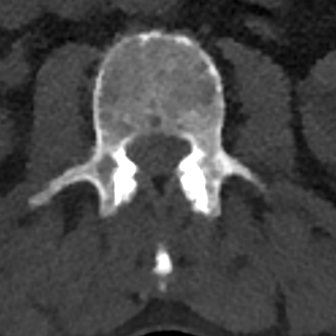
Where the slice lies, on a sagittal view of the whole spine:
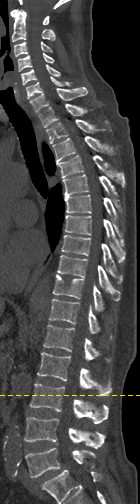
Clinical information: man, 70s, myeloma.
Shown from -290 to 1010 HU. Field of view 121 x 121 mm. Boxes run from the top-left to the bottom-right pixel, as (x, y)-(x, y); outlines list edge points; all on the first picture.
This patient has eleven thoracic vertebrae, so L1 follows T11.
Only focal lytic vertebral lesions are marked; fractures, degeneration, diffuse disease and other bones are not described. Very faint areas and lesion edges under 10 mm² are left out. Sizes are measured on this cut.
Top picture: spine CT, axial close-up, monoenergetic 40 keV image; low-dose, no contrast.
Levels in the slice: L2 and L3.
The vertebra's cross-section is at (34, 32)-(252, 215).
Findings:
No lytic lesion was outlined on this cut.